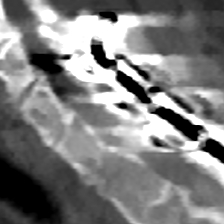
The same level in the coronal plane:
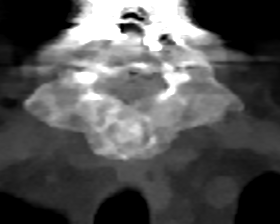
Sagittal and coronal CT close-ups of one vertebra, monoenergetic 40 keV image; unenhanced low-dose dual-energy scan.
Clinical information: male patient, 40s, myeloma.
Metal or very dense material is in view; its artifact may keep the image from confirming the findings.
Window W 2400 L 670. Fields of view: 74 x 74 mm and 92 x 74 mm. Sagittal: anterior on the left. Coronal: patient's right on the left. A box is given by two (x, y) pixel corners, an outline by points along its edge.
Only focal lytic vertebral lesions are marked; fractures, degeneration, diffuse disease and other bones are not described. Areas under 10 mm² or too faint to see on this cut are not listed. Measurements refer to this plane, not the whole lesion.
Cervical and thoracic spine.
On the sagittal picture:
No lytic lesion was outlined on this cut.
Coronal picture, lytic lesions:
No focal lytic lesion is marked on this image.